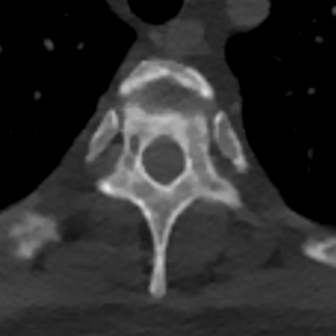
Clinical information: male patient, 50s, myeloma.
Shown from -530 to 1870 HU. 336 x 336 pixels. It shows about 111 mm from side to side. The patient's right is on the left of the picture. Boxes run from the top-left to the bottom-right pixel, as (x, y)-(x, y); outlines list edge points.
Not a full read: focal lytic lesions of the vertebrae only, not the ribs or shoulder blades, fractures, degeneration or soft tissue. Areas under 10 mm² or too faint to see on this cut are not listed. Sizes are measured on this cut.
Axial CT of the spine, zoomed in, virtual monoenergetic reconstruction at 40 keV; non-contrast, dual-layer spectral CT.
The slice lies in the thoracic spine.
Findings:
6 by 3 mm focal lytic lesion, at (130, 135)-(138, 151).
Total: one focal lytic lesion.